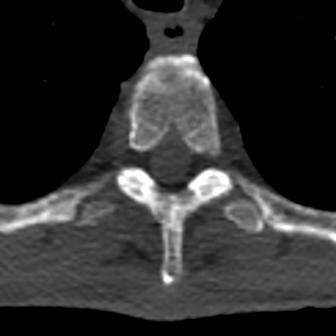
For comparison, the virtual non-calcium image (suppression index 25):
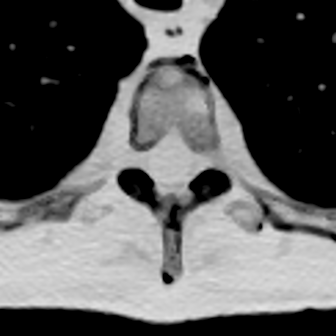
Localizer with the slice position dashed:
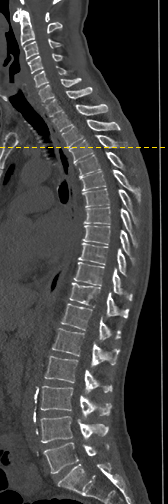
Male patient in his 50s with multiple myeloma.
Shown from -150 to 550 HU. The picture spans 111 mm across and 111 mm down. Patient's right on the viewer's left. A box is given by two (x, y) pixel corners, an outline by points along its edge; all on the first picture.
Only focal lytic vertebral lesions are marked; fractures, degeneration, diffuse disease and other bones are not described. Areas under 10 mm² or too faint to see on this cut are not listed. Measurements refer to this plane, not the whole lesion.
First image: spine CT, axial close-up, virtual monoenergetic reconstruction at 80 keV; non-contrast, dual-layer spectral CT.
Levels in the slice: T3 and T4.
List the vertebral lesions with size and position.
No lytic lesion was outlined on this cut.